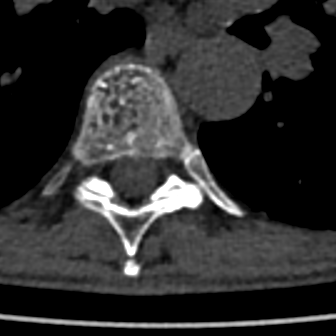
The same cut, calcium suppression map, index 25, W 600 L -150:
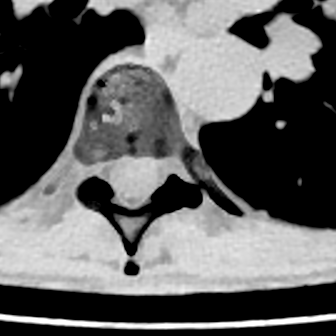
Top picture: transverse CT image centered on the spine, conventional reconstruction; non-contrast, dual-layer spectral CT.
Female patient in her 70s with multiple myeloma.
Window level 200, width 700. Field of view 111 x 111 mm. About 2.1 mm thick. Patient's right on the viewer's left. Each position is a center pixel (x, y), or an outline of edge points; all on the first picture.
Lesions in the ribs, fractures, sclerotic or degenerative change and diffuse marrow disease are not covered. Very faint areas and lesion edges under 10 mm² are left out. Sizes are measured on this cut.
The slice lies in the thoracic spine.
Recorded lesions:
0.8 x 0.5 cm focal lytic lesion, at center (117, 111).
Total: one focal lytic lesion.